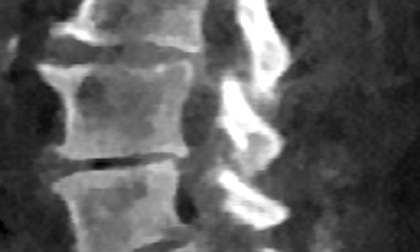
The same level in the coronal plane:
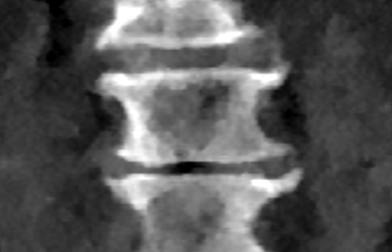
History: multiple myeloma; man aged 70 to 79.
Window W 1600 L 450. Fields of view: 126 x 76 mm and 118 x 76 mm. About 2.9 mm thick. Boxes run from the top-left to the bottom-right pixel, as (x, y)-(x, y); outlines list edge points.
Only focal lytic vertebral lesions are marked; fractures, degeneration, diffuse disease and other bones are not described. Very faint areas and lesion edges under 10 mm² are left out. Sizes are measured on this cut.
Two enlarged CT reformats of a vertebra, sagittal then coronal, virtual monoenergetic reconstruction at 40 keV; low-dose, no contrast.
Region: lumbar spine.
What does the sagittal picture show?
- 8 mm lytic lesion, at (79, 76)-(104, 97).
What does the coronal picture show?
13 mm lytic lesion, outline (216, 81) (227, 87) (227, 96) (214, 102) (205, 112) (204, 118) (199, 119) (196, 115) (205, 106) (205, 97) (199, 92) (203, 87) (214, 89).
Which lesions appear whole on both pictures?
The lesion at (79, 76)-(104, 97) (sagittal) is the one at (196, 81)-(227, 119) (coronal): 8 mm front to back, 9 mm side to side, 12 mm tall.